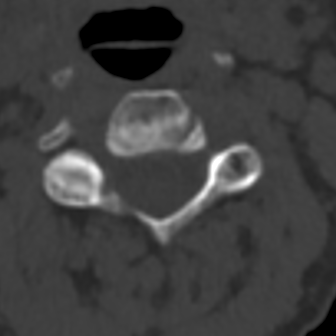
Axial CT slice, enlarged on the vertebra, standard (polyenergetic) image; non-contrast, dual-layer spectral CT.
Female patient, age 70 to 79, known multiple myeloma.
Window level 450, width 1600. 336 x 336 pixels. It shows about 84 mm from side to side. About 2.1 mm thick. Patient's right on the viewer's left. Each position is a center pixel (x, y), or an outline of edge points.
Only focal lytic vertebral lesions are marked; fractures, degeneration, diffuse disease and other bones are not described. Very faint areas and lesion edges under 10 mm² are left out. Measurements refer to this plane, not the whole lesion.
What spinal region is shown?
Region: cervical spine.
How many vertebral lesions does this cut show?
No lytic lesion is recorded on this cut.